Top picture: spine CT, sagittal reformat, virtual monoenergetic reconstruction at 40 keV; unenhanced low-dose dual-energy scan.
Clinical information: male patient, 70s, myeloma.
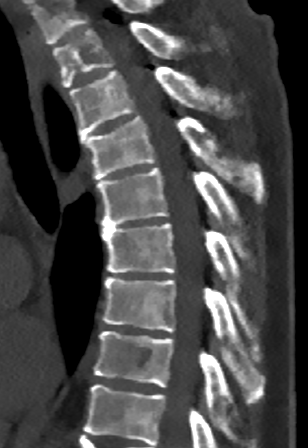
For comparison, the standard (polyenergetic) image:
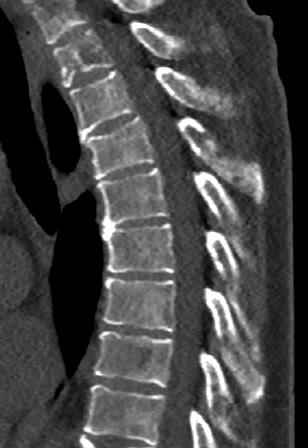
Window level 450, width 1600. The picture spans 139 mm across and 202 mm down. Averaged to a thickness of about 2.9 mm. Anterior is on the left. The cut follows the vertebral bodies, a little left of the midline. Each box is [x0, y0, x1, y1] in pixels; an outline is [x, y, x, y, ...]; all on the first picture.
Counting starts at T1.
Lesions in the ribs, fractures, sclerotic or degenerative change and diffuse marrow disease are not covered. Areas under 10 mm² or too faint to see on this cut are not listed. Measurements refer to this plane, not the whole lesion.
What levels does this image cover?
Levels shown: T1 to T9.
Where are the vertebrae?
T1: [32, 0, 158, 42]; T2: [55, 21, 177, 86]; T3: [69, 67, 223, 138]; T4: [85, 117, 262, 202]; T5: [98, 168, 252, 264]; T6: [103, 225, 253, 336]; T7: [103, 278, 262, 401]; T8: [94, 331, 230, 430]; T9: [84, 385, 214, 447]
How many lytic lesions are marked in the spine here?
Three focal osteolytic lesions.
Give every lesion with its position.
- 0.8 x 0.6 cm focal osteolytic lesion, at [42, 2, 60, 14].
- 1.0 x 0.7 cm focal osteolytic lesion, at [79, 44, 98, 62].
- 1.0 x 0.5 cm focal osteolytic lesion, at [137, 347, 151, 366].